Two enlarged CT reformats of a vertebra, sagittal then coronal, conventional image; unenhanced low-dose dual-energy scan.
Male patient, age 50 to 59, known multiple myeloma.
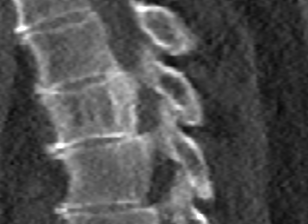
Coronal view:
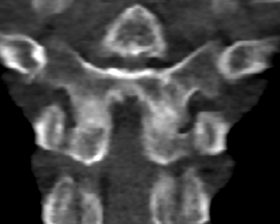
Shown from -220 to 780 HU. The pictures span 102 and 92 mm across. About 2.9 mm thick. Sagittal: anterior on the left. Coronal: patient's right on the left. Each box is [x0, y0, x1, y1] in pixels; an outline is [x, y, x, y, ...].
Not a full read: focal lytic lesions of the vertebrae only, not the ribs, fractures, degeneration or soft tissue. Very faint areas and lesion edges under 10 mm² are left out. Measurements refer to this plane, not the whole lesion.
Thoracic spine.
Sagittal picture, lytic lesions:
Osteolytic lesion, 0.8 x 0.4 cm, at [162, 76, 181, 94].
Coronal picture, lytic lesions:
Osteolytic lesion, 0.4 x 0.3 cm, at [144, 81, 156, 91].
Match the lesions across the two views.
The lesion at [162, 76, 181, 94] (sagittal) is the one at [144, 81, 156, 91] (coronal): 6 mm front to back, 4 mm side to side, 6 mm tall.